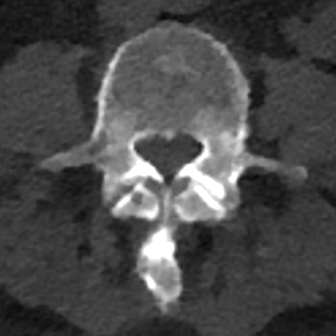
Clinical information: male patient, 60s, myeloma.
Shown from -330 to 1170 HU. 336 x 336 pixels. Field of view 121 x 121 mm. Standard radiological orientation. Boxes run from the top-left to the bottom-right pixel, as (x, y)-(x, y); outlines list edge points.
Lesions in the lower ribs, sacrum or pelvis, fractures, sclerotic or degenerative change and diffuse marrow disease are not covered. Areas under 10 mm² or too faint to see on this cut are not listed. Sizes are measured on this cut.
Transverse CT image centered on the spine, virtual monoenergetic reconstruction at 40 keV; low-dose technique without contrast.
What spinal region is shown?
Region: lumbar spine.
Levels in the slice: L3 and L4.
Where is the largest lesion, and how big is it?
No focal lytic lesion is marked on this image.